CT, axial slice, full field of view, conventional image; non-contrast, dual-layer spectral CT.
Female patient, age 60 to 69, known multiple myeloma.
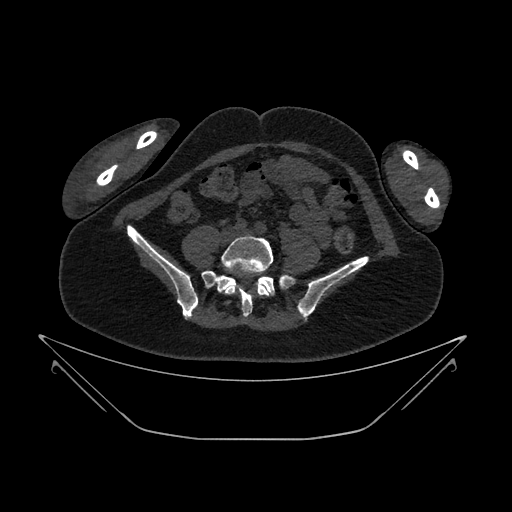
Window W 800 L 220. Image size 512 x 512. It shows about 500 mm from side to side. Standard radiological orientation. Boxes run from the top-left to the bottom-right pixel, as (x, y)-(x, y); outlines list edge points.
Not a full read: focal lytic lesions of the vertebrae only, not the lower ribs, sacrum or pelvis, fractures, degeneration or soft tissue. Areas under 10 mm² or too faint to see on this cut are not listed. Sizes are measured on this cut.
The slice lies in the lumbar spine.
Vertebra: (221, 236)-(272, 294).
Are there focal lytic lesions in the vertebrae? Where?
No focal lytic lesion is marked on this image.